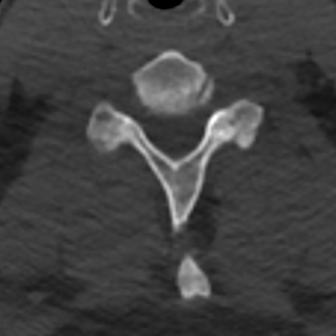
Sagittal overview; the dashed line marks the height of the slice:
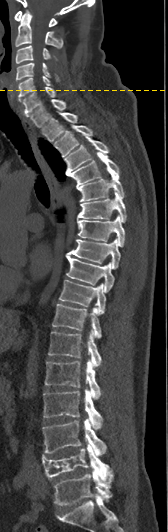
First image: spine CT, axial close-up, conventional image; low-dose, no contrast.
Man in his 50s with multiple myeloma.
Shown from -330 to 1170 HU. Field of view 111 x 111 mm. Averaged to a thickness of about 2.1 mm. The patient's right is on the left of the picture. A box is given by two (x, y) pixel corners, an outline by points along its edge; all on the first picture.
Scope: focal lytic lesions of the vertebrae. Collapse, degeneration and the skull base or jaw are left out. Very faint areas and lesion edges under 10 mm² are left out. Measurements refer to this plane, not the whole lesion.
The slice cuts parts of C5, C6 and C7.
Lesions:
No lytic lesion is recorded on this cut.